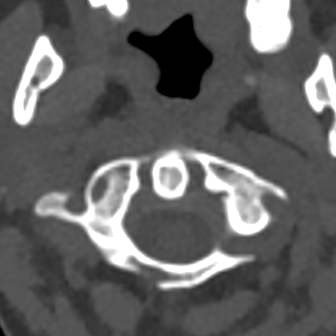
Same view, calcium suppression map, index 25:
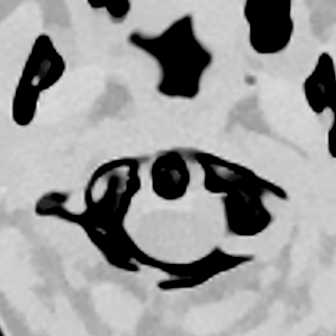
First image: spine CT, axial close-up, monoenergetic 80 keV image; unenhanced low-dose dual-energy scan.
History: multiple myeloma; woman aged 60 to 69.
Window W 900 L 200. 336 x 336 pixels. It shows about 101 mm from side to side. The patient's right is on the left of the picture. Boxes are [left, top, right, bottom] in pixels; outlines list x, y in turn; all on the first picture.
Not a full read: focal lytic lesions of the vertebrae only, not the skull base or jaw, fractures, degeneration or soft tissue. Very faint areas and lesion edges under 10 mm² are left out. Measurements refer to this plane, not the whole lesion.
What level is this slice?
Levels in the slice: C1 and C2.
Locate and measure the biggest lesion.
No lytic lesion is recorded on this cut.